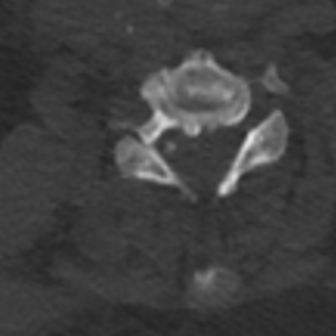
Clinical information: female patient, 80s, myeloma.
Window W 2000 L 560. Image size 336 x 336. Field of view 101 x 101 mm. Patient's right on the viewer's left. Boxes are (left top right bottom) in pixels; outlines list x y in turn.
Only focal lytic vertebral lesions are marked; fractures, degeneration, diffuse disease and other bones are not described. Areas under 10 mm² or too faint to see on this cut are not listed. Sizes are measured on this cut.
Spine CT, axial close-up, standard (polyenergetic) image; unenhanced low-dose dual-energy scan.
Region: cervical spine.
Findings:
No lytic lesion was outlined on this cut.